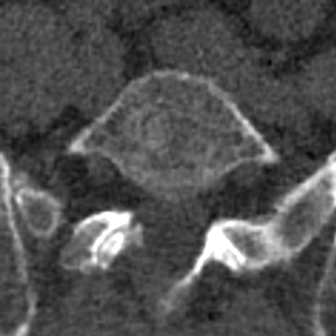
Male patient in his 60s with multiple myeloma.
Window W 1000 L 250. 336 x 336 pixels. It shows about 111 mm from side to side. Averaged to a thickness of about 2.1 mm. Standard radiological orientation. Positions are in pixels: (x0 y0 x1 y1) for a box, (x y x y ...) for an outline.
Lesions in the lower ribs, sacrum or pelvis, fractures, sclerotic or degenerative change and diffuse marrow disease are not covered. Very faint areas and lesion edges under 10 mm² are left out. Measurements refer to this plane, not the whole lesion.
Spine CT, axial close-up, standard (polyenergetic) image; non-contrast, dual-layer spectral CT.
Lumbar spine.
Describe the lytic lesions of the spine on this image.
[{"label": "lytic lesion", "size": "9 x 4 mm", "location": "(107 109 124 133)"},
{"label": "lytic lesion", "size": "14 x 4 mm", "location": "seen as 2 separate areas, of which the first was measured, (152 156 193 168) and (169 135 188 159)"}]